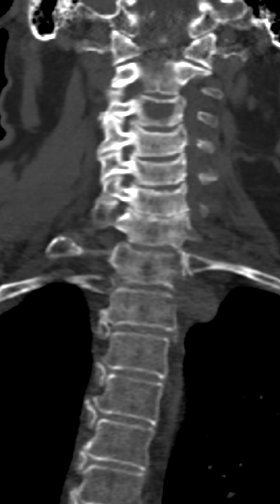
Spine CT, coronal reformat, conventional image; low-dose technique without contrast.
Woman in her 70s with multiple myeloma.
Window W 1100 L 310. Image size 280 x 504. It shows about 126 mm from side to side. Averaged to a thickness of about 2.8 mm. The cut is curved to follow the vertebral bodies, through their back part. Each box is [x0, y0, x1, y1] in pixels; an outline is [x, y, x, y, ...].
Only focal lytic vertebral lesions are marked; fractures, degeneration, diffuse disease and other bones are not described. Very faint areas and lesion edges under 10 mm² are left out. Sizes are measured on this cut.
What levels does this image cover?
Vertebrae in view: C1 to T6.
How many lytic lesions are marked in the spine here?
One osteolytic lesion.
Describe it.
- Osteolytic lesion, 13 by 8 mm, outline [148, 101, 171, 104, 172, 108, 169, 115, 160, 118, 148, 116, 145, 108, 145, 103]; about 50 HU inside.